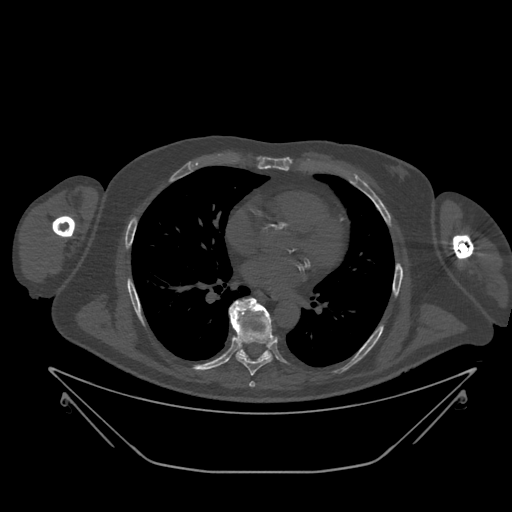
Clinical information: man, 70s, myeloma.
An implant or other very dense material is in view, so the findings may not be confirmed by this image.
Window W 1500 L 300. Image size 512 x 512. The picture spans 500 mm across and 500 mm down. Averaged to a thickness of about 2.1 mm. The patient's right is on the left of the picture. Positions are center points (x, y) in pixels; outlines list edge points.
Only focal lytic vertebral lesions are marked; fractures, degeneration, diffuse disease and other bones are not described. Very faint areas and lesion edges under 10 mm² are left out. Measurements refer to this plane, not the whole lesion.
Axial CT slice of the trunk, conventional reconstruction; low-dose, no contrast.
The slice lies in the thoracic spine.
Recorded lesions:
No focal lytic lesion is marked on this image.